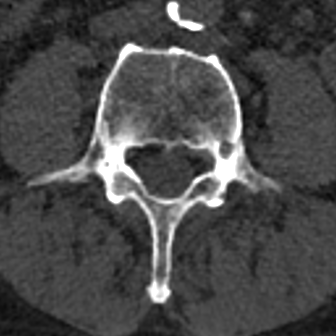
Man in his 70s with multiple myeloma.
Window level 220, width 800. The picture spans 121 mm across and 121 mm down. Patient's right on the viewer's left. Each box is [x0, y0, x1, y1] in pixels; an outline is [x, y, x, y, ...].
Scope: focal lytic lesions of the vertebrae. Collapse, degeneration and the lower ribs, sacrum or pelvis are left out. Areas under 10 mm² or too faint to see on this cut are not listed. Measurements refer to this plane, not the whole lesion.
Axial CT of the spine, zoomed in, standard (polyenergetic) image; non-contrast, dual-layer spectral CT.
Region: lumbar spine.
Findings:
No focal lytic lesion is marked on this image.